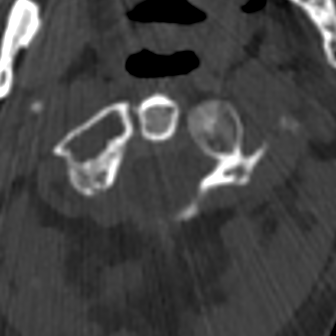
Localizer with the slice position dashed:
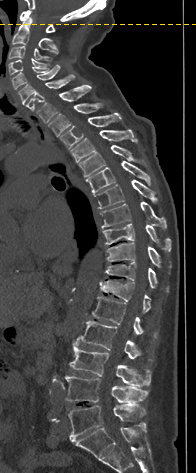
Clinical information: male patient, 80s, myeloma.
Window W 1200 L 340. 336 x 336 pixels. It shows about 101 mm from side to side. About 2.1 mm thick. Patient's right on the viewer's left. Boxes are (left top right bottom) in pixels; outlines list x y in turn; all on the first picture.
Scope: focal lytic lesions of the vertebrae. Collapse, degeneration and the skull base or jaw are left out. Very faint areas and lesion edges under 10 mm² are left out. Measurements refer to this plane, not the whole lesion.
First image: axial CT of the spine, zoomed in, 80 keV virtual monoenergetic image; non-contrast, dual-layer spectral CT.
Levels in the slice: C1 and C2.
Vertebra: (54 100 297 217).
Spine lesions on this image:
17 x 8 mm osteolytic lesion, outline (109 115 118 118 122 126 121 131 107 139 95 154 87 158 77 157 71 151 72 142).